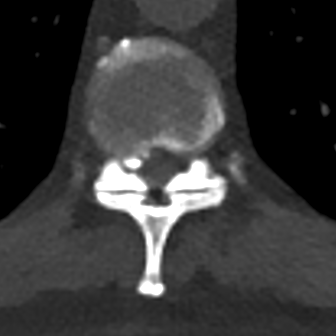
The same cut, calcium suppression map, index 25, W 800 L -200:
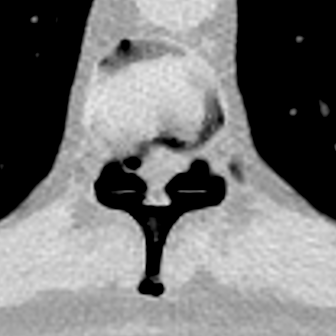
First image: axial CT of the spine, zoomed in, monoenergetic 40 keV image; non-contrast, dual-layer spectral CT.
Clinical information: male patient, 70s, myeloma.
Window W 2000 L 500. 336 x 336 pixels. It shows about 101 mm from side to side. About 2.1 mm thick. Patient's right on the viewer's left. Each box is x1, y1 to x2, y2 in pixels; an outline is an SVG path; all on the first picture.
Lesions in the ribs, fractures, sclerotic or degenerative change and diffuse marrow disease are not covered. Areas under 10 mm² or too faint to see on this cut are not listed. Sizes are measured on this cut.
Region: thoracic spine.
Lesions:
No focal lytic lesion is marked on this image.